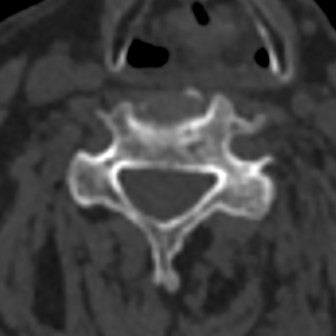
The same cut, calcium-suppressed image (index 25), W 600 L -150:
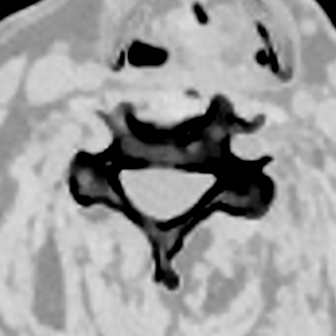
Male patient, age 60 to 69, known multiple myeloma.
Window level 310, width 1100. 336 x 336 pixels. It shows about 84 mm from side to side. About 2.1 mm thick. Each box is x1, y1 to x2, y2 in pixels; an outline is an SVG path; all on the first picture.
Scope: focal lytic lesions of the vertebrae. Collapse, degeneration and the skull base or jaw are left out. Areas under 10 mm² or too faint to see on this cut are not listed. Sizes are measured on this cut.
First image: axial CT slice, enlarged on the vertebra, conventional image; low-dose technique without contrast.
Cervical spine.
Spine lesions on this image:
No lytic lesion is recorded on this cut.